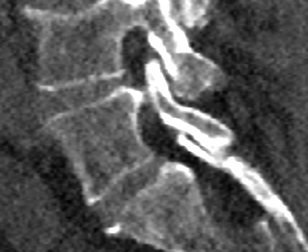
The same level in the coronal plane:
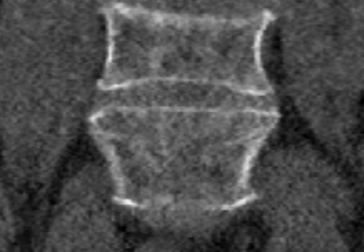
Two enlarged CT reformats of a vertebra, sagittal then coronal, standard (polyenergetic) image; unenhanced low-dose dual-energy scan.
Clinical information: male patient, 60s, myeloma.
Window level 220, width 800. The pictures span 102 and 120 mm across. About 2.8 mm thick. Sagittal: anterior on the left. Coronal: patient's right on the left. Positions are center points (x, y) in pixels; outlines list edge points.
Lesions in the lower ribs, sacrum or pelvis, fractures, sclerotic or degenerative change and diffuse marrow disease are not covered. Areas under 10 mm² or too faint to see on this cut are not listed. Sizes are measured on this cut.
The pictures show the lumbar spine.
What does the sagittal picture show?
Focal osteolytic lesion, 11 mm, outline (88, 150) (93, 150) (93, 159) (98, 163) (99, 170) (105, 177) (97, 180) (88, 171) (83, 161).
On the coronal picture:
13 mm focal osteolytic lesion, outline (187, 46) (196, 52) (201, 60) (193, 65) (181, 65) (175, 69) (166, 70) (163, 66) (166, 58) (177, 58) (180, 55) (177, 50) (181, 48) (186, 52). 8 mm focal osteolytic lesion, seen as 2 separate areas, of which the first was measured, center (135, 174) and center (124, 154).